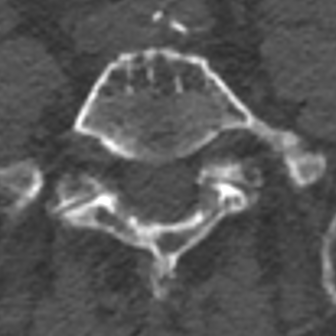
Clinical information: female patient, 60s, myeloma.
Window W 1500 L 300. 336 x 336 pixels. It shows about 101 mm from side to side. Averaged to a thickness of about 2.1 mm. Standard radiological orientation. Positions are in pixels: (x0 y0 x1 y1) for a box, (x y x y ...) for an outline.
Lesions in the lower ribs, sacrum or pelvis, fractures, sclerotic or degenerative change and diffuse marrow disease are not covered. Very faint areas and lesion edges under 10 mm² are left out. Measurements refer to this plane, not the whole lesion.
Axial CT of the spine, zoomed in, conventional image; low-dose, no contrast.
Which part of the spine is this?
Region: lumbar spine.
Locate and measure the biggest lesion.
Osteolytic lesion, 12 x 7 mm, seen as 4 separate areas, of which the first was measured, (153 57 175 95), (179 64 204 90), (102 70 126 95) and (130 67 149 88); about -30 HU inside.
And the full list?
Osteolytic lesion, 12 x 7 mm, seen as 4 separate areas, of which the first was measured, (153 57 175 95), (179 64 204 90), (102 70 126 95) and (130 67 149 88); about -30 HU inside.
Osteolytic lesion, 7 x 4 mm, at (144 132 167 144).
Osteolytic lesion, 5 x 4 mm, at (161 236 178 248).